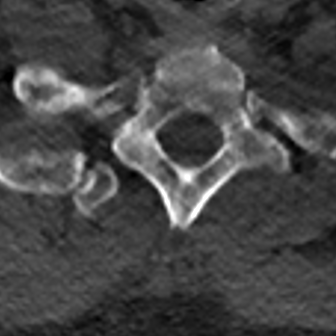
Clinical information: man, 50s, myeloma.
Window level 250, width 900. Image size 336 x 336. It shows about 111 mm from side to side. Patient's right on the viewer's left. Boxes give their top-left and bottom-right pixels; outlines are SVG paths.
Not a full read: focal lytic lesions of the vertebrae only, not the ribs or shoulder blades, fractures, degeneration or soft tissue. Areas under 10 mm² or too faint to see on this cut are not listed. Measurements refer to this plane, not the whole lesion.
Transverse CT image centered on the spine, conventional reconstruction; non-contrast, dual-layer spectral CT.
Cervical and thoracic spine.
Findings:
0.7 x 0.5 cm lytic lesion, at x1=156 y1=99 x2=175 y2=113. 0.6 x 0.5 cm lytic lesion, at x1=215 y1=99 x2=231 y2=115.
Total: two lytic lesions.